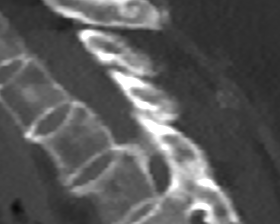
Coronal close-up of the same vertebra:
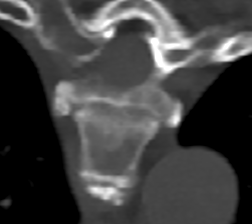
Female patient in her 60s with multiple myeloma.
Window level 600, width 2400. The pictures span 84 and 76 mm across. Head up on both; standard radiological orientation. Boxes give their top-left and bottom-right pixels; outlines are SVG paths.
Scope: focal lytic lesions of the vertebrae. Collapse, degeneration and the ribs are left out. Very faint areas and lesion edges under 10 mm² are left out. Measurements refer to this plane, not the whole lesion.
Spine CT, one level in sagittal and coronal reformats, 40 keV virtual monoenergetic image; low-dose, no contrast.
Thoracic spine.
Centered on T3. Neighbors in view: T1, T2, T4 and T5.
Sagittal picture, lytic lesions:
Focal lytic lesion, 13 x 4 mm, outline M8 87L30 109L33 116L29 123L22 122L18 111L10 107L3 96V91Z. 14 x 10 mm focal lytic lesion, outline M74 126L81 129L75 139L90 138L100 146L95 151H83L77 165L69 171V165L63 159V152L57 145L63 135L72 134Z.
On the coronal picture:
Focal lytic lesion, 16 x 8 mm, outline M136 134H140L141 137L128 171L104 172L100 164L105 162L107 153L119 147L127 136Z.
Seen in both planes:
Sagittal x1=57 y1=126 x2=100 y2=171 matches coronal x1=100 y1=134 x2=141 y2=173.